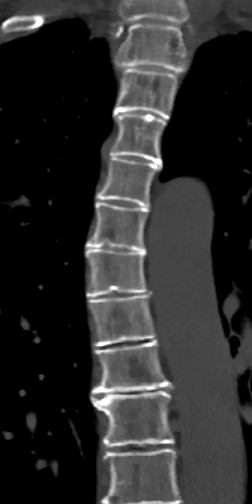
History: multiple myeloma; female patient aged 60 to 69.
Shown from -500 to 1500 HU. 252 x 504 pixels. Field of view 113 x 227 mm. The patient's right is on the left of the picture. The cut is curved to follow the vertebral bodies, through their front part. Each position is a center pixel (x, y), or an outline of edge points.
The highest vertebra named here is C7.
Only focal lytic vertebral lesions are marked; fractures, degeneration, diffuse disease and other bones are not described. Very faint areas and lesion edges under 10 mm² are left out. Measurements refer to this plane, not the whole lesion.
Spine CT, coronal reformat, monoenergetic 40 keV image; non-contrast, dual-layer spectral CT.
Vertebrae in view: C7 to T10.
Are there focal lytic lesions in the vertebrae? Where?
Osteolytic lesion, 5 x 2 mm, at center (131, 51). Osteolytic lesion, 12 x 6 mm, at center (175, 48). 11 x 6 mm osteolytic lesion, at center (148, 83). Osteolytic lesion, 6 x 5 mm, at center (108, 234). 6 x 3 mm osteolytic lesion, at center (107, 264). 11 x 5 mm osteolytic lesion, at center (119, 318). Osteolytic lesion, 14 x 8 mm, at center (139, 369). 5 x 3 mm osteolytic lesion, at center (153, 428). Osteolytic lesion, 12 x 5 mm, at center (133, 476).
In all, nine osteolytic lesions on this image. The largest measures 14 x 8 mm.